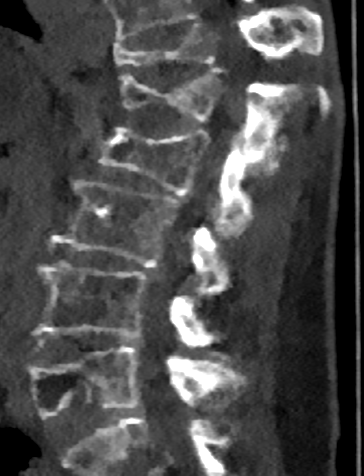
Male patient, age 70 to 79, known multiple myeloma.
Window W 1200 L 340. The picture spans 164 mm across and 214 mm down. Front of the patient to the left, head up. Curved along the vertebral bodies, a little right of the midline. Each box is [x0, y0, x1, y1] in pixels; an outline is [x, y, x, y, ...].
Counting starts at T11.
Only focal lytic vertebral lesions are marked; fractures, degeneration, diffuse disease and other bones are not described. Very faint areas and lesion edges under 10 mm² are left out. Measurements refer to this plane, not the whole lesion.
Spine CT, sagittal reformat, virtual monoenergetic reconstruction at 40 keV; non-contrast, dual-layer spectral CT.
Vertebrae in view: T11 to L5.
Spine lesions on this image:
7 mm lytic lesion, at [131, 93, 145, 100].
11 mm lytic lesion, at [190, 91, 213, 104].
12 mm lytic lesion, in 2 parts (size of the first), [110, 139, 134, 161] and [137, 145, 153, 165].
10 mm lytic lesion, at [168, 166, 186, 184].
22 mm lytic lesion, in 2 parts (size of the first), [87, 233, 136, 246] and [113, 202, 149, 221].
22 mm lytic lesion, in 2 parts (size of the first), [36, 372, 78, 407] and [87, 361, 97, 366].